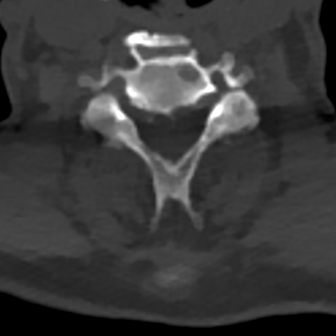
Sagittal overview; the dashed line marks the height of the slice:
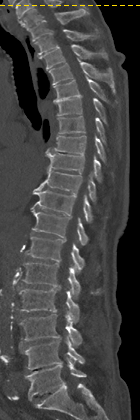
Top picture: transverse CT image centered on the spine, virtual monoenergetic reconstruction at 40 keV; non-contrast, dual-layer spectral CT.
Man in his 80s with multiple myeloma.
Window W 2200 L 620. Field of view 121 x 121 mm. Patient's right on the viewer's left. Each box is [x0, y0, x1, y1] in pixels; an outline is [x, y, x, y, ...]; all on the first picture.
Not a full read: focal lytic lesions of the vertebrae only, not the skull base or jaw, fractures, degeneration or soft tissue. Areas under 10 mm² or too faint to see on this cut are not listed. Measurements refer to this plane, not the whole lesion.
Levels in the slice: C4, C5 and C6.
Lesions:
Focal lytic lesion, 7 x 5 mm, at [178, 65, 197, 81].
In all, one focal lytic lesion on this image.